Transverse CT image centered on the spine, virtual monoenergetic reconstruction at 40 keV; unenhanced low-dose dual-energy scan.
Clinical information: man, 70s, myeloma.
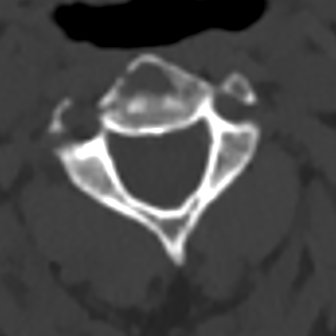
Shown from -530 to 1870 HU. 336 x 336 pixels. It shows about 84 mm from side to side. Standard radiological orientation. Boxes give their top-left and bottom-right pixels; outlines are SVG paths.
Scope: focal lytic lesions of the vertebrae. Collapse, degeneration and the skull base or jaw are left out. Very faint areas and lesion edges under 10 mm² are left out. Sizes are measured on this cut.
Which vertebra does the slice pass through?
Level: C2.
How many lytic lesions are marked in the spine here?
One osteolytic lesion.
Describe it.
1.1 x 0.7 cm osteolytic lesion, at x1=127 y1=64 x2=169 y2=92.